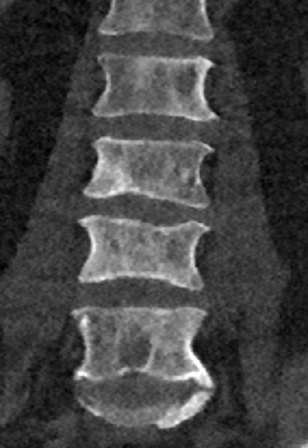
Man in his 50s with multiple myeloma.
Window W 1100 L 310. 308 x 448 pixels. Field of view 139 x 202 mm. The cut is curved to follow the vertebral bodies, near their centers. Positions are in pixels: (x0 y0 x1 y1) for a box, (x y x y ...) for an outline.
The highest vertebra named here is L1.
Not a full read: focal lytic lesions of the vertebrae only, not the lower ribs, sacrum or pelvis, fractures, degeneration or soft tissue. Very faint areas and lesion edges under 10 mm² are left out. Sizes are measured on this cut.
Coronal reconstruction of a spine CT, conventional reconstruction; non-contrast, dual-layer spectral CT.
Levels shown: L1 to L5.
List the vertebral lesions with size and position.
1.4 x 0.8 cm focal lytic lesion, at (176 65 195 94); mean about 80 HU. 0.5 x 0.3 cm focal lytic lesion, at (187 177 194 186). 0.5 x 0.3 cm focal lytic lesion, at (111 241 118 249). Focal lytic lesion, 1.6 x 1.1 cm, at (119 339 149 366); mean about 60 HU.
Total: four focal lytic lesions. The largest measures 1.6 x 1.1 cm.